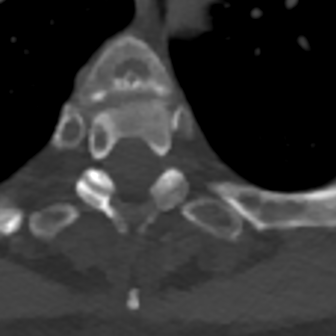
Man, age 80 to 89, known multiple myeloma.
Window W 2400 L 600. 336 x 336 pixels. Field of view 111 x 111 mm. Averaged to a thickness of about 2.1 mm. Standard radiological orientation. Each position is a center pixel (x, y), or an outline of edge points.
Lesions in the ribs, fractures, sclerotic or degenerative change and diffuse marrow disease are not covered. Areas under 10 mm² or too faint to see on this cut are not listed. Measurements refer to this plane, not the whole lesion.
Spine CT, axial close-up, monoenergetic 40 keV image; unenhanced low-dose dual-energy scan.
Thoracic spine.
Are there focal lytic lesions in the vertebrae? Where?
- 12 x 6 mm lytic lesion, at center (132, 67).
- 5 x 4 mm lytic lesion, at center (99, 138).